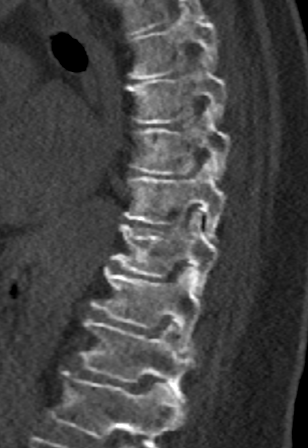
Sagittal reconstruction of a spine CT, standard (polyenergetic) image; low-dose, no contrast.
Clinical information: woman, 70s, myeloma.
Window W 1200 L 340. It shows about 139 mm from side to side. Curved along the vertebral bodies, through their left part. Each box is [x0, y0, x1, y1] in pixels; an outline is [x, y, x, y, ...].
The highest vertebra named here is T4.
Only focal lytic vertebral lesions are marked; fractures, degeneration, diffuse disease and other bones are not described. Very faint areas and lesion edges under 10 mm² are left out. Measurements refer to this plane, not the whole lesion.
The image shows T4 to L1.
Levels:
T4: [114, 0, 205, 34]
T5: [129, 3, 216, 78]
T6: [126, 59, 225, 122]
T7: [131, 110, 229, 175]
T8: [125, 156, 225, 236]
T9: [112, 212, 216, 293]
T10: [93, 270, 201, 351]
T11: [80, 320, 195, 402]
T12: [50, 371, 186, 447]
L1: [30, 437, 133, 447]
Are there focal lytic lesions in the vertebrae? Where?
- 9 x 4 mm focal osteolytic lesion, at [166, 207, 182, 219].
- 6 x 4 mm focal osteolytic lesion, at [181, 298, 190, 310].
- 10 x 6 mm focal osteolytic lesion, at [153, 355, 171, 370]; about 50 HU inside.